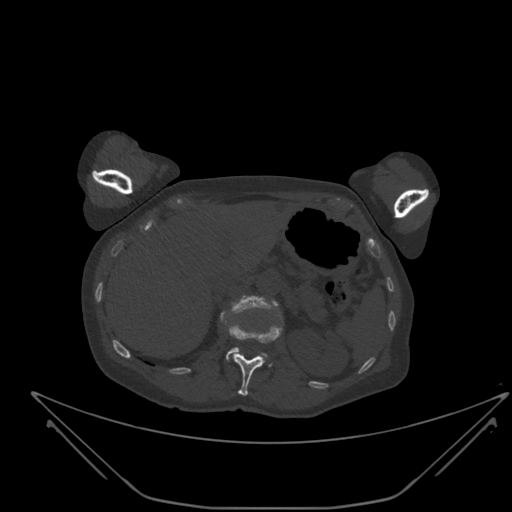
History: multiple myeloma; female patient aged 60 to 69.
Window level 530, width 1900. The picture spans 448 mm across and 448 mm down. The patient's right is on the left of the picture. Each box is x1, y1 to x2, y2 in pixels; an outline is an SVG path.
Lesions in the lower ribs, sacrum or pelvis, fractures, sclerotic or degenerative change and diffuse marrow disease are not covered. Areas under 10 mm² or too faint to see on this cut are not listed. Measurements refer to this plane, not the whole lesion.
Axial CT slice of the trunk, standard (polyenergetic) image; low-dose technique without contrast.
The slice lies in the lumbar spine.
Findings:
No focal lytic lesion is marked on this image.